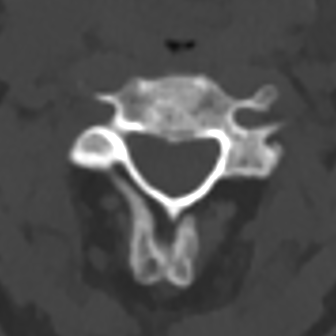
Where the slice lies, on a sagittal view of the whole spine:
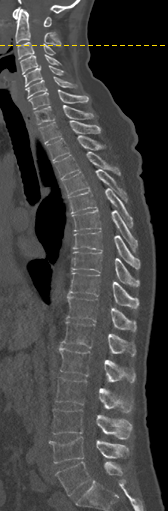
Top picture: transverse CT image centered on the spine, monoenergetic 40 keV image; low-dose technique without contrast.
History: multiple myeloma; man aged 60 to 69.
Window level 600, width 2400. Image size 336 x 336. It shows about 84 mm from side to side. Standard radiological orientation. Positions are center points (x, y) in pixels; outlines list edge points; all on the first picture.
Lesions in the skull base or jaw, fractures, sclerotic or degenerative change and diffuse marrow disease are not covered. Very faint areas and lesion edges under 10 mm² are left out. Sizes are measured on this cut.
The slice cuts parts of C2 and C3.
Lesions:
No lytic lesion is recorded on this cut.